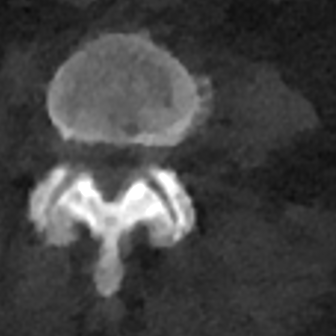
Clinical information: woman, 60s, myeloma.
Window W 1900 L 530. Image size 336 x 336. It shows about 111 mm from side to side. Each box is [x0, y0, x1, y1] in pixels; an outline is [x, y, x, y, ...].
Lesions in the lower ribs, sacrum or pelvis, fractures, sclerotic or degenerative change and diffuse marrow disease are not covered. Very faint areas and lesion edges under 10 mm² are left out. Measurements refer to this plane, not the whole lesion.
Transverse CT image centered on the spine, monoenergetic 40 keV image; non-contrast, dual-layer spectral CT.
Region: lumbar spine.
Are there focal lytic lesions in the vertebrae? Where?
No focal lytic lesion is marked on this image.